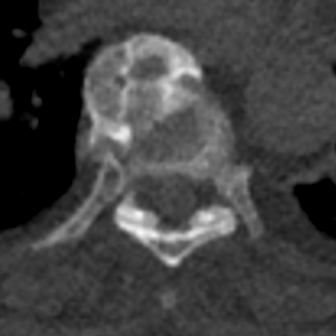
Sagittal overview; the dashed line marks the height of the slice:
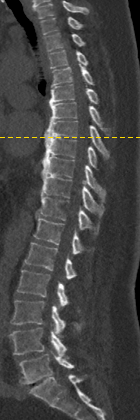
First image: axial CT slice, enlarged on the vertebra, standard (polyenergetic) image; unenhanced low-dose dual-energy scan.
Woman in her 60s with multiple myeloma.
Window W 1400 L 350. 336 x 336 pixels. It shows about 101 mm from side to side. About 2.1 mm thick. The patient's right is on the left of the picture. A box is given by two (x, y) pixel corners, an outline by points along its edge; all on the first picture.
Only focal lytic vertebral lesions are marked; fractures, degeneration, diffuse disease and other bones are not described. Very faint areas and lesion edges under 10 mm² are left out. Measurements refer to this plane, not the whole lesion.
Levels in the slice: T7 and T8.
Recorded lesions:
- Focal lytic lesion, 10 mm, at (131, 56)-(165, 77); about 100 HU inside.